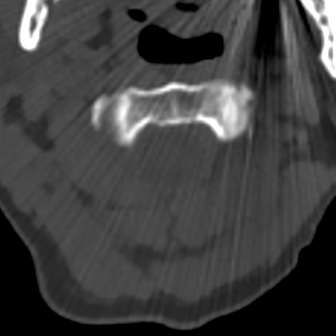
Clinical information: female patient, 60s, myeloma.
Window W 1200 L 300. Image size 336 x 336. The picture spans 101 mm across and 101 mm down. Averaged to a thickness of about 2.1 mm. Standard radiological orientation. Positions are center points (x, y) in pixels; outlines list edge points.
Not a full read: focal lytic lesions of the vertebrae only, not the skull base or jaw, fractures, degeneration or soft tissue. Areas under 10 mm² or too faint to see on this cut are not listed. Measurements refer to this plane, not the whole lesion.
Spine CT, axial close-up, monoenergetic 80 keV image; low-dose technique without contrast.
Level: C2.
Spine lesions on this image:
No lytic lesion was outlined on this cut.